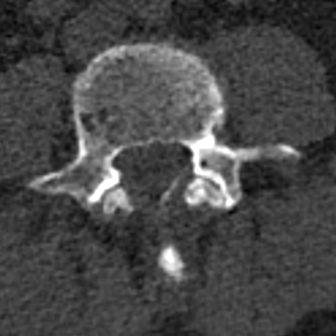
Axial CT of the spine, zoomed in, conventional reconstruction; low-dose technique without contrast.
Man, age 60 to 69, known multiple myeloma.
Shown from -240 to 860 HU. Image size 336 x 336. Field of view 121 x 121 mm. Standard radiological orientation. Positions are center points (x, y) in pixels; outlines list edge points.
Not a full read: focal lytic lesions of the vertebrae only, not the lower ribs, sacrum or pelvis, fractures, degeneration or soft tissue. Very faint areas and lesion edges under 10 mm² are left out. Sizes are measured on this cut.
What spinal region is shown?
Region: lumbar spine.
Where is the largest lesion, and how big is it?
0.7 x 0.4 cm osteolytic lesion, at center (87, 122).
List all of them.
0.7 x 0.4 cm osteolytic lesion, at center (87, 122).
0.5 x 0.3 cm osteolytic lesion, at center (102, 116).